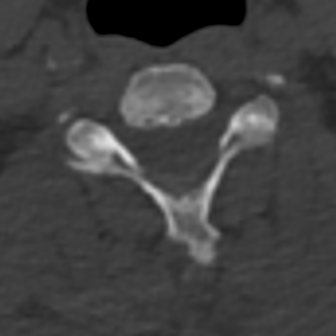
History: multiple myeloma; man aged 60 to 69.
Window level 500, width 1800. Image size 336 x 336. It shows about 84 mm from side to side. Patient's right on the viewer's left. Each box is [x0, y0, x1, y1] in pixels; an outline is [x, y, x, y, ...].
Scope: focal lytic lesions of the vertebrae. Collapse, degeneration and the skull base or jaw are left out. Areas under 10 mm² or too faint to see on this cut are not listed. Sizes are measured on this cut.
Axial CT of the spine, zoomed in, conventional reconstruction; low-dose technique without contrast.
Region: cervical spine.
Vertebra: [69, 64, 283, 262].
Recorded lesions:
No lytic lesion is recorded on this cut.